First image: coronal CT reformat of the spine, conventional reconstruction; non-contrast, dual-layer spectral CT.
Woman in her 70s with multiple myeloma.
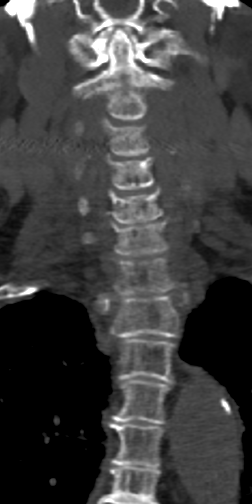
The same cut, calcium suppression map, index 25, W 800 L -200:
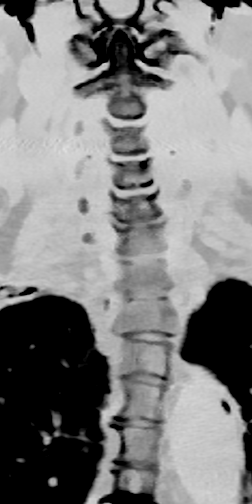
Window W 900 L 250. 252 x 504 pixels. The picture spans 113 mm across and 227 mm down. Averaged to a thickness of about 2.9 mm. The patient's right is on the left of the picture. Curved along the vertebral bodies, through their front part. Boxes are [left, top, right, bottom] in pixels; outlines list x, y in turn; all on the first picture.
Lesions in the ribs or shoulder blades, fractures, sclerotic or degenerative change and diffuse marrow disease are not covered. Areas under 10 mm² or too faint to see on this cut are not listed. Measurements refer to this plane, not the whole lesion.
Vertebrae in view: C1 to T5.
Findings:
- 0.7 x 0.5 cm lytic lesion, at [117, 76, 128, 91].
- 0.6 x 0.4 cm lytic lesion, at [149, 313, 158, 324].
- 1.2 x 1.0 cm lytic lesion, at [141, 346, 163, 371].
- 0.8 x 0.5 cm lytic lesion, at [129, 474, 139, 492].